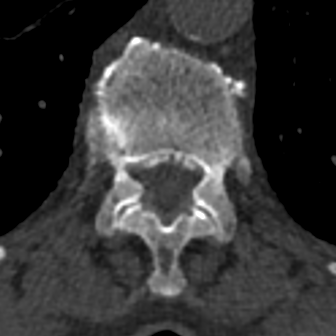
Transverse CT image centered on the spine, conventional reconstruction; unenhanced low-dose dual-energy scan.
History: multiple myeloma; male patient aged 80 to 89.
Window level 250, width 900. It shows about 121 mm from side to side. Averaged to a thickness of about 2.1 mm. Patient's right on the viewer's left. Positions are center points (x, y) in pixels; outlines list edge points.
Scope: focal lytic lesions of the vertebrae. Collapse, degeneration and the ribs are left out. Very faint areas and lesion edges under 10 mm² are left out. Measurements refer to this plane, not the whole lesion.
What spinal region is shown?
Thoracic spine.
Levels in the slice: T11 and T12.
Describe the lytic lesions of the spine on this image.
No focal lytic lesion is marked on this image.